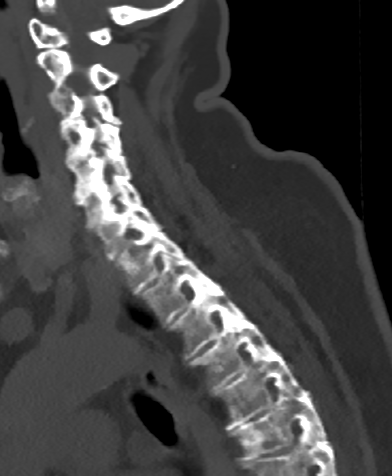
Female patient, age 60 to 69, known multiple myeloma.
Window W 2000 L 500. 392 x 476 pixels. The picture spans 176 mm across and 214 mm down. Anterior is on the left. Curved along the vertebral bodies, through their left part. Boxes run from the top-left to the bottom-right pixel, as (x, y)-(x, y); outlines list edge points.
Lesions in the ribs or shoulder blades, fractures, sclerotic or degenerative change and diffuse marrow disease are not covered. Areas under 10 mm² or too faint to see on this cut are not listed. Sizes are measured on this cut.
Sagittal reconstruction of a spine CT, virtual monoenergetic reconstruction at 40 keV; low-dose, no contrast.
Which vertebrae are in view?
Levels shown: C1 to T7.
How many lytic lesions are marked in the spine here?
Two lytic lesions.
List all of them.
- Lytic lesion, 0.6 x 0.4 cm, at (69, 131)-(78, 142).
- Lytic lesion, 0.7 x 0.3 cm, at (264, 437)-(279, 444).